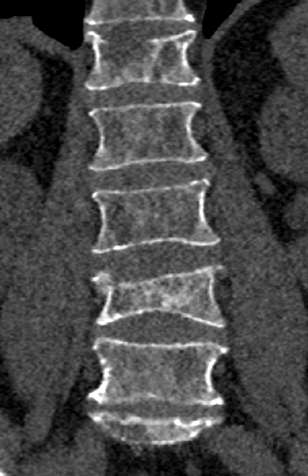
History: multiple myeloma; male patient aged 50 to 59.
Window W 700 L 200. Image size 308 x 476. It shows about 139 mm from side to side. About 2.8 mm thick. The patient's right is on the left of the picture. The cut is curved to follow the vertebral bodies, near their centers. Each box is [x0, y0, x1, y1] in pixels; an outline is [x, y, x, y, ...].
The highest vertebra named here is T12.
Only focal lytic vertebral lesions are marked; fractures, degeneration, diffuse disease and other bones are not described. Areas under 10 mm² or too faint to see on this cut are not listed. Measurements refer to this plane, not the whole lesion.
Spine CT, coronal reformat, conventional reconstruction; unenhanced low-dose dual-energy scan.
Vertebrae in view: T12 to L5.
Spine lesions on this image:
[{"label": "focal osteolytic lesion", "size": "partly visible", "location": "seen as 2 separate areas, [166, 0, 176, 13] and [152, 0, 159, 12]"},
{"label": "focal osteolytic lesion", "size": "2.4 x 1.1 cm", "location": "seen as 2 separate areas, of which the first was measured, [101, 42, 153, 66] and [158, 42, 176, 69]"},
{"label": "focal osteolytic lesion", "size": "1.2 x 0.8 cm", "location": "[105, 120, 122, 143]"},
{"label": "focal osteolytic lesion", "size": "1.1 x 0.4 cm", "location": "[140, 135, 149, 157]"},
{"label": "focal osteolytic lesion", "size": "2.4 x 1.1 cm", "location": "[167, 107, 191, 156]"},
{"label": "focal osteolytic lesion", "size": "2.5 x 1.7 cm", "location": "[105, 195, 143, 247]"},
{"label": "focal osteolytic lesion", "size": "1.6 x 0.6 cm", "location": "[184, 202, 198, 234]"},
{"label": "focal osteolytic lesion", "size": "1.2 x 0.9 cm", "location": "[111, 290, 130, 311]"},
{"label": "focal osteolytic lesion", "size": "1.6 x 1.3 cm", "location": "[171, 350, 204, 382]"}]